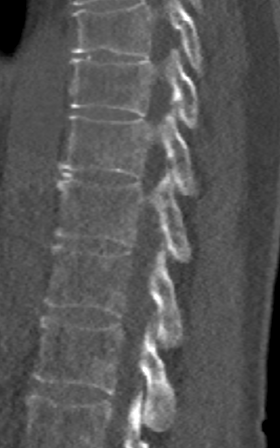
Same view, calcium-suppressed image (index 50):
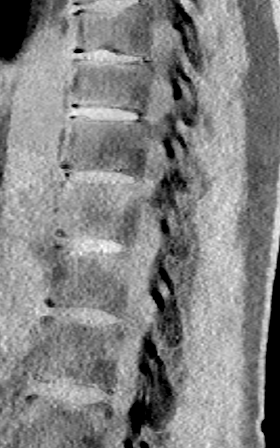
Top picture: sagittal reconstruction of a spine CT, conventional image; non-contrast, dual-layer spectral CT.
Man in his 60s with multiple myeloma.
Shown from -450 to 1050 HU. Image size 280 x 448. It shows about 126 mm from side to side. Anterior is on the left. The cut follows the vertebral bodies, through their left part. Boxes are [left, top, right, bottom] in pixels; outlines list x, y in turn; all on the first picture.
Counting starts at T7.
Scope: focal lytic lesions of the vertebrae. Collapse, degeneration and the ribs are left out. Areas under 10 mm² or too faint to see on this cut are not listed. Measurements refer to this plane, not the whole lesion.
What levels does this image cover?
Levels shown: T7 to L2.
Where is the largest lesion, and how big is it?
- 11 x 5 mm osteolytic lesion, at [55, 336, 65, 360].